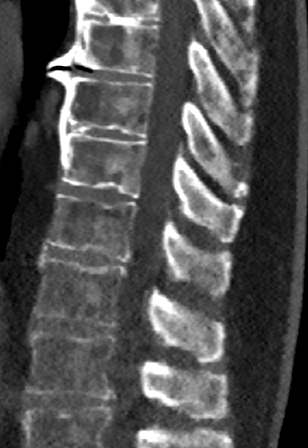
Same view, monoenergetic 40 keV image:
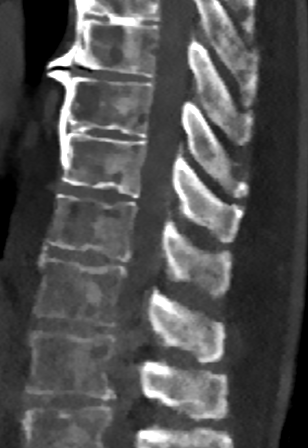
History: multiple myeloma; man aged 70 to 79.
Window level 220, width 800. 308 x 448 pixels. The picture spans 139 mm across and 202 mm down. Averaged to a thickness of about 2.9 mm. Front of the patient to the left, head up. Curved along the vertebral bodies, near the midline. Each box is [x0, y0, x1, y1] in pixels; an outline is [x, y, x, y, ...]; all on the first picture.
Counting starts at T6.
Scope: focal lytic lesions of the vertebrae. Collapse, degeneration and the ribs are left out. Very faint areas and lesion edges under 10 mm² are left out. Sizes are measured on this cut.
First image: sagittal reconstruction of a spine CT, monoenergetic 80 keV image; non-contrast, dual-layer spectral CT.
The image shows T6 to L2.
Recorded lesions:
Partly visible focal lytic lesion, at [110, 0, 122, 12]. 20 by 13 mm focal lytic lesion, outline [96, 26, 105, 28, 119, 26, 122, 29, 122, 42, 118, 45, 122, 52, 122, 58, 116, 64, 110, 64, 110, 50, 114, 42, 105, 37, 95, 39, 92, 31]. Focal lytic lesion, 6 by 5 mm, at [142, 35, 153, 47]. Focal lytic lesion, 17 by 12 mm, at [73, 83, 102, 119]. 5 by 4 mm focal lytic lesion, at [112, 173, 121, 183]. 8 by 4 mm focal lytic lesion, at [69, 202, 79, 219]. 8 by 3 mm focal lytic lesion, at [104, 210, 120, 217]. 6 by 3 mm focal lytic lesion, at [69, 307, 76, 317]. Focal lytic lesion, 9 by 5 mm, at [90, 347, 107, 357].
In all, nine focal lytic lesions on this image.